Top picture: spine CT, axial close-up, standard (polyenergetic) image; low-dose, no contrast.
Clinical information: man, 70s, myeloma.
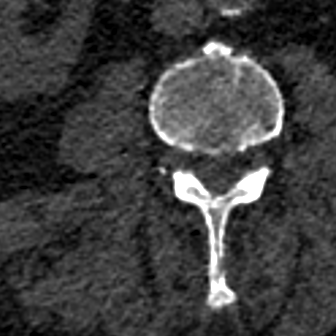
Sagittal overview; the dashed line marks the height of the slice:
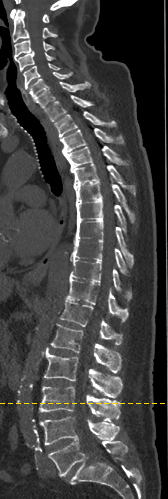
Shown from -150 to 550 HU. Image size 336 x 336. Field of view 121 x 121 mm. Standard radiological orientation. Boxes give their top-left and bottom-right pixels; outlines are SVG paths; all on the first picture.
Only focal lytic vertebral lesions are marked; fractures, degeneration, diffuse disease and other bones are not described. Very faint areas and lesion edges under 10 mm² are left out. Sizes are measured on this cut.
Level: L3.
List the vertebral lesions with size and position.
No focal lytic lesion is marked on this image.